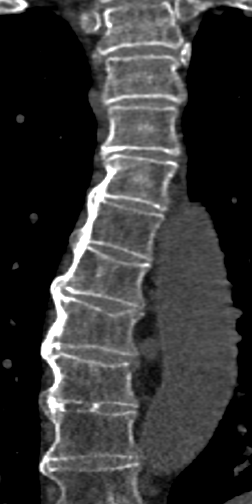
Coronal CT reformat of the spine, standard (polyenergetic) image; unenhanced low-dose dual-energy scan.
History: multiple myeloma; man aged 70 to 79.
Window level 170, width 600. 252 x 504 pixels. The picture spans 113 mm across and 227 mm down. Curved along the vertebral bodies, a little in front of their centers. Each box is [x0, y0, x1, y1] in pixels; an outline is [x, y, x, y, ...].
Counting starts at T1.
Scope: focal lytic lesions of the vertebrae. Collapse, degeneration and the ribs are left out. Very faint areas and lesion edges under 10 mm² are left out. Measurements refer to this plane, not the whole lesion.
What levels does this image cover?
Vertebrae in view: T1 to T10.
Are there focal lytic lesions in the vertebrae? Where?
4 x 3 mm lytic lesion, at [149, 10, 156, 18].
6 x 5 mm lytic lesion, at [166, 29, 176, 39].
10 x 7 mm lytic lesion, at [155, 112, 169, 129].
10 x 8 mm lytic lesion, at [150, 165, 169, 186].
12 x 8 mm lytic lesion, at [78, 251, 96, 276].
8 x 5 mm lytic lesion, at [90, 321, 104, 332].
14 x 8 mm lytic lesion, in 3 parts (size of the first), [64, 380, 95, 398], [101, 370, 123, 391] and [127, 362, 137, 370].
Partly shown lytic lesion, in 2 parts, outline [55, 472, 64, 474, 67, 472, 97, 473, 99, 475, 98, 480, 102, 481, 106, 491, 104, 503, 100, 501, 97, 503, 70, 503, 66, 499, 66, 484, 63, 479, 54, 475] and [61, 413, 100, 453].
13 x 8 mm lytic lesion, outline [115, 471, 122, 473, 125, 483, 124, 488, 127, 491, 132, 492, 132, 494, 121, 495, 114, 493, 115, 483, 110, 475].